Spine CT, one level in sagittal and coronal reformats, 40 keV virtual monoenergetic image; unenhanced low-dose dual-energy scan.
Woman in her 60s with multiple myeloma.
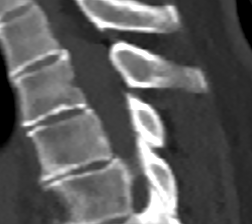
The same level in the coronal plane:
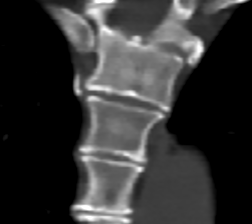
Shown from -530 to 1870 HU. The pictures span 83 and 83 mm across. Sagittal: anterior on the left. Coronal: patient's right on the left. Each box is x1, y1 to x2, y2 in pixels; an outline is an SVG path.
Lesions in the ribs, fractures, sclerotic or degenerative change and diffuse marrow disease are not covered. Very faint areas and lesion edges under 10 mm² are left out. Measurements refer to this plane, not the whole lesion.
Thoracic spine.
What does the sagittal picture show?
No focal lytic lesion is marked on this image.
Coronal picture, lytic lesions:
No lytic lesion is recorded on this cut.